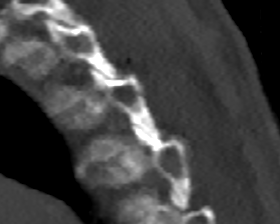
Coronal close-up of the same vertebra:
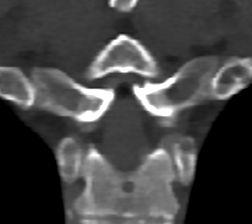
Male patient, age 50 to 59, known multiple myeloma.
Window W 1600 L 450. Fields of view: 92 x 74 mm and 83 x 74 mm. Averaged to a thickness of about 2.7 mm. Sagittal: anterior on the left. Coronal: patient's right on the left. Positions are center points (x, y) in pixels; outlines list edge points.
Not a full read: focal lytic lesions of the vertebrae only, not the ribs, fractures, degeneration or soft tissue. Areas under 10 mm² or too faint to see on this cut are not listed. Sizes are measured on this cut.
Spine CT, one level in sagittal and coronal reformats, virtual monoenergetic reconstruction at 40 keV; unenhanced low-dose dual-energy scan.
The pictures show the thoracic spine.
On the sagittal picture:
Focal osteolytic lesion, 5 x 4 mm, at center (72, 44).
Focal osteolytic lesion, 7 x 5 mm, at center (123, 94).
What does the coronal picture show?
- Focal osteolytic lesion, 7 x 6 mm, at center (176, 91).
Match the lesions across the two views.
Sagittal center (123, 94) matches coronal center (176, 91); AP 7 mm, transverse 7 mm, craniocaudal 6 mm.